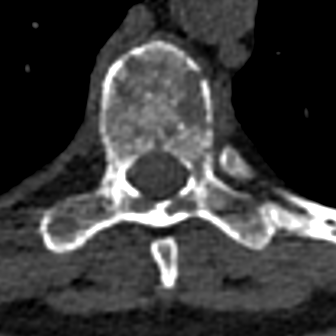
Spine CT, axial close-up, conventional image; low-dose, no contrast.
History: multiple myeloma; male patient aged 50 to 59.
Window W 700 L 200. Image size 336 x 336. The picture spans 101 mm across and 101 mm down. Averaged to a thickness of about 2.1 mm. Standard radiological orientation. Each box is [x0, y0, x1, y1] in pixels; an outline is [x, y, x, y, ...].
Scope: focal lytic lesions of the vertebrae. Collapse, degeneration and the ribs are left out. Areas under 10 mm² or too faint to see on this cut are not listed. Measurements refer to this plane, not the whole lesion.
The slice lies in the thoracic spine.
Levels in the slice: T8 and T9.
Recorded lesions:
Focal lytic lesion, 1.8 x 0.9 cm, seen as 5 separate areas, of which the first was measured, [177, 70, 206, 128], outline [118, 80, 133, 87, 143, 104, 141, 107, 122, 100, 115, 89], [125, 57, 144, 73], [132, 126, 150, 137] and [164, 126, 176, 137].
Focal lytic lesion, 0.5 x 0.3 cm, at [135, 197, 147, 209].
Focal lytic lesion, 0.8 x 0.4 cm, at [168, 197, 195, 213].